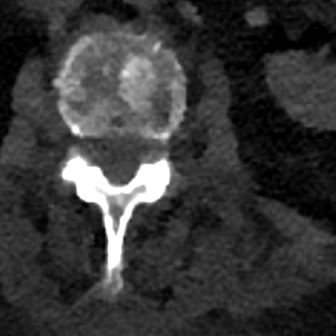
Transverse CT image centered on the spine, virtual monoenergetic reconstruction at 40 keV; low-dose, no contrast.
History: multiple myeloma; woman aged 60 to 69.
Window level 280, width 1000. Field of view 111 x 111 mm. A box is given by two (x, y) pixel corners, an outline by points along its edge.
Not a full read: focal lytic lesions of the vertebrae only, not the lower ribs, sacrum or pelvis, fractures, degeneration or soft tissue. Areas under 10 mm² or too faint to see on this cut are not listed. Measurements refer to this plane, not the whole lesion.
The slice lies in the lumbar spine.
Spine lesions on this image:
[{"label": "lytic lesion", "size": "11 mm", "location": "(152, 90)-(171, 123)"}]